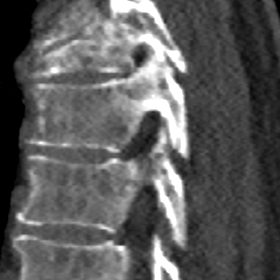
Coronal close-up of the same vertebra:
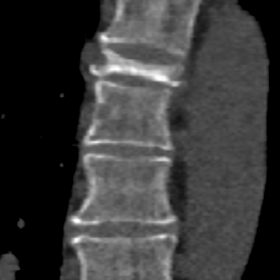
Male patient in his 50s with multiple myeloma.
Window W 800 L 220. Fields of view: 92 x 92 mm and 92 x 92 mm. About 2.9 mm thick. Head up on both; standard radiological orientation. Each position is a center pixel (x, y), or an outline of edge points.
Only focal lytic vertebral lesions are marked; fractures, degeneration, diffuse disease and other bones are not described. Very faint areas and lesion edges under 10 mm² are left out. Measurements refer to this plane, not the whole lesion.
Spine CT, one level in sagittal and coronal reformats, standard (polyenergetic) image; low-dose, no contrast.
Region: thoracic spine.
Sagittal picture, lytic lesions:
Osteolytic lesion, 7 x 4 mm, at center (83, 56).
Osteolytic lesion, 7 x 3 mm, at center (49, 109).
Osteolytic lesion, 5 x 3 mm, at center (105, 186).
Osteolytic lesion, 6 x 4 mm, at center (61, 255).
Osteolytic lesion, 10 x 6 mm, at center (83, 264).
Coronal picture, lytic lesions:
- Osteolytic lesion, 5 x 3 mm, at center (132, 10).
- Osteolytic lesion, partly visible, outline (169, 0) (174, 0) (178, 5) (191, 1) (170, 33) (164, 30); mean about 60 HU.
- Osteolytic lesion, 12 x 6 mm, outline (112, 92) (126, 94) (130, 99) (123, 104) (113, 106) (109, 110) (109, 116) (102, 118) (98, 111) (106, 103) (105, 98); mean about 110 HU.
- Osteolytic lesion, 5 x 4 mm, at center (120, 125).
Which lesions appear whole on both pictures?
The lesion at center (49, 109) (sagittal) is the one at center (114, 105) (coronal): 3 mm front to back, 11 mm side to side, 9 mm tall.